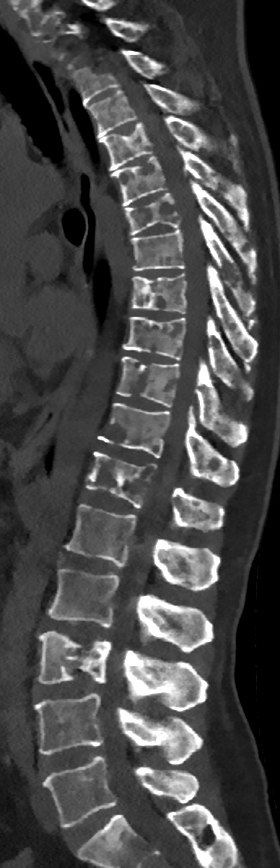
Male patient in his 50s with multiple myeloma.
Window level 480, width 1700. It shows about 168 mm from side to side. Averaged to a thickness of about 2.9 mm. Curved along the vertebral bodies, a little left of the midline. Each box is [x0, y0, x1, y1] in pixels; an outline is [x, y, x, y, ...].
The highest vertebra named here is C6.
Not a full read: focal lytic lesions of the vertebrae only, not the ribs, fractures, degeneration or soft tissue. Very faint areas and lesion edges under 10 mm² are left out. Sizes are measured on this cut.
Sagittal reconstruction of a spine CT, monoenergetic 40 keV image; low-dose, no contrast.
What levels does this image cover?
Levels shown: C6 to L5.
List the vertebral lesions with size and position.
- Lytic lesion, partly visible, outline [42, 0, 51, 0, 62, 10, 43, 15, 40, 25, 46, 24, 49, 18, 54, 18, 54, 23, 59, 24, 61, 17, 70, 13, 80, 17, 94, 31, 88, 34, 99, 39, 93, 49, 101, 54, 98, 60, 113, 71, 100, 77, 104, 82, 112, 80, 113, 83, 100, 89, 101, 84, 90, 66, 75, 69, 73, 64, 78, 61, 77, 57, 66, 64, 69, 76, 65, 78, 41, 55, 43, 52, 34, 47, 36, 38, 43, 33, 30, 29, 28, 9, 38, 12, 37, 7].
- Lytic lesion, 6 mm, seen as 2 separate areas, of which the first was measured, [124, 152, 132, 157] and [135, 137, 141, 143].
- Lytic lesion, 9 mm, seen as 2 separate areas, of which the first was measured, [140, 164, 154, 174] and [119, 173, 128, 183].
- Lytic lesion, 12 mm, at [138, 207, 152, 225].
- Lytic lesion, 15 mm, at [159, 202, 178, 222].
- Lytic lesion, 7 mm, at [160, 257, 170, 265].
- Lytic lesion, 9 mm, seen as 2 separate areas, of which the first was measured, [155, 296, 165, 308] and [136, 293, 142, 305].
- Lytic lesion, 7 mm, at [167, 281, 175, 289].
- Lytic lesion, 12 mm, seen as 3 separate areas, of which the first was measured, [163, 323, 181, 337], [137, 337, 142, 345] and [151, 346, 156, 351].
- Lytic lesion, 19 mm, outline [147, 368, 149, 370, 147, 376, 148, 380, 144, 389, 138, 395, 133, 395, 129, 392, 130, 383, 135, 382, 138, 379, 138, 374, 144, 373].
- Lytic lesion, 11 mm, at [162, 379, 176, 391].
- Lytic lesion, 14 mm, seen as 2 separate areas, of which the first was measured, [104, 423, 126, 442] and [132, 440, 139, 444].
- Lytic lesion, 4 mm, at [153, 446, 158, 452].
- Lytic lesion, 20 mm, at [93, 461, 116, 487].
- Lytic lesion, 23 mm, outline [146, 467, 152, 468, 144, 479, 144, 481, 147, 482, 147, 487, 144, 487, 142, 489, 145, 494, 129, 495, 130, 491, 123, 490, 122, 486, 126, 481, 132, 482, 135, 479, 139, 479, 142, 471].
- Lytic lesion, 5 mm, at [116, 533, 122, 540].
- Lytic lesion, 9 mm, at [165, 615, 175, 627].
- Lytic lesion, 21 mm, seen as 2 separate areas, of which the first was measured, [63, 660, 92, 679] and [77, 648, 90, 656].
- Lytic lesion, 5 mm, at [93, 667, 98, 673].